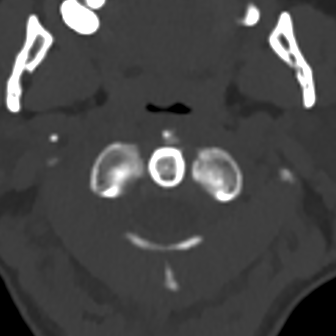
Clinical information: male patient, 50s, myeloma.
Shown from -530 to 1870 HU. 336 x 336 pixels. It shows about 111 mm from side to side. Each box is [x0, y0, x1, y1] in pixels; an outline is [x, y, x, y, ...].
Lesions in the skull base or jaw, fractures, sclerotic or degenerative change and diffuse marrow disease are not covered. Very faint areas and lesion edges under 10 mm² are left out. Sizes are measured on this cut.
Axial CT slice, enlarged on the vertebra, virtual monoenergetic reconstruction at 40 keV; unenhanced low-dose dual-energy scan.
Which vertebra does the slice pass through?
Levels in the slice: C1 and C2.
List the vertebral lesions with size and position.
No focal lytic lesion is marked on this image.